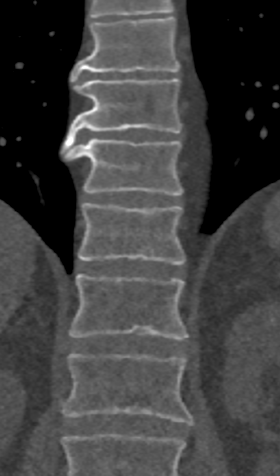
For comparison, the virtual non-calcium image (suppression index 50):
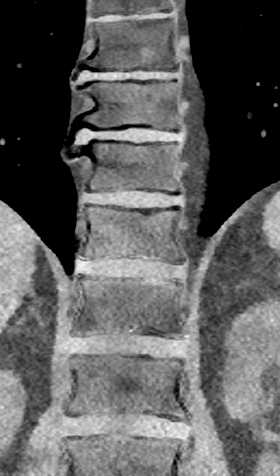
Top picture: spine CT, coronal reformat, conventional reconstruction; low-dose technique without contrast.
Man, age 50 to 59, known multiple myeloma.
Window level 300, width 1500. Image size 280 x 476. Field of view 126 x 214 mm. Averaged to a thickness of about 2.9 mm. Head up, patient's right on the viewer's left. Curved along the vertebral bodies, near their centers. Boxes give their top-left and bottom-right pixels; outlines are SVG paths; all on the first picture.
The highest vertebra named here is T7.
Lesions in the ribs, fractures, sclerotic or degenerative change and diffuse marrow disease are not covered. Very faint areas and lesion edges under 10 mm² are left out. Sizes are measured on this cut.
Levels shown: T7 to L2.
Findings:
Focal lytic lesion, 10 by 5 mm, at x1=120 y1=111 x2=140 y2=121. Focal lytic lesion, 9 by 5 mm, at x1=143 y1=96 x2=155 y2=114.
Total: two focal lytic lesions.